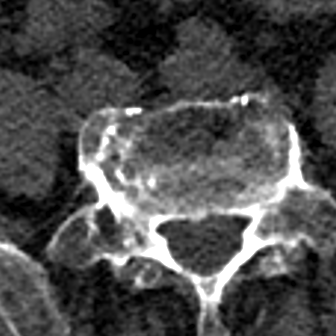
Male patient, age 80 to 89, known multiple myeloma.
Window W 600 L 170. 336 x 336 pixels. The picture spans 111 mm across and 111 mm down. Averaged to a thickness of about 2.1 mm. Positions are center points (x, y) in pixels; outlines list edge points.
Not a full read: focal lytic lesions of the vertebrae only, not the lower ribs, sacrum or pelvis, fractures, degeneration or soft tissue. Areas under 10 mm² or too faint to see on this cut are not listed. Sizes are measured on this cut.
Axial CT slice, enlarged on the vertebra, conventional image; low-dose, no contrast.
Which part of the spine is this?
The slice lies in the lumbar spine.
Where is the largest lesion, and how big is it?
- Focal lytic lesion, 9 mm, at center (222, 126).